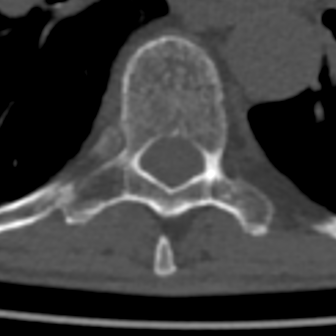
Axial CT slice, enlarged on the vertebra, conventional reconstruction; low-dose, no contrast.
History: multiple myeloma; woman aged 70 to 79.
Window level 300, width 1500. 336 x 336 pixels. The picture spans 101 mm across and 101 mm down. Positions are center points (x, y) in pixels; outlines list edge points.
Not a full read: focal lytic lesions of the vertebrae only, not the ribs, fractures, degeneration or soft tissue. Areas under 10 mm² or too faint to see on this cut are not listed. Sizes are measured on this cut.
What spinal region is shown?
Thoracic spine.
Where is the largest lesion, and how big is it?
- 10 by 5 mm focal osteolytic lesion, at center (179, 66).